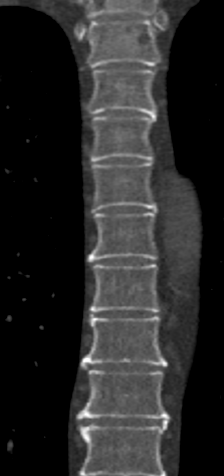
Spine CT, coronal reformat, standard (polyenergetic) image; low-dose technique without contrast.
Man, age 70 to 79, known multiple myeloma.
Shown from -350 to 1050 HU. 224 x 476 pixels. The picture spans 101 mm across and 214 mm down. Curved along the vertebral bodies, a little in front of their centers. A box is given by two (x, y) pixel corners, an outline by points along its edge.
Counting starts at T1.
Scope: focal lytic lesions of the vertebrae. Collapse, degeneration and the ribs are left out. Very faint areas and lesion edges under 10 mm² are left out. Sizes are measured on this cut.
Levels shown: T1 to T10.
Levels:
T1: (87, 0)-(158, 16)
T2: (87, 20)-(160, 66)
T3: (88, 69)-(155, 116)
T4: (91, 117)-(153, 160)
T5: (92, 163)-(155, 209)
T6: (89, 213)-(157, 260)
T7: (91, 265)-(158, 310)
T8: (83, 317)-(166, 364)
T9: (78, 371)-(168, 419)
T10: (80, 424)-(166, 475)
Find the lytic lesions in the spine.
- Focal osteolytic lesion, partly visible, at (94, 0)-(103, 8).
- Focal osteolytic lesion, 8 x 5 mm, at (139, 27)-(149, 43).